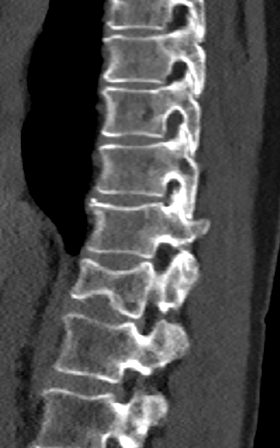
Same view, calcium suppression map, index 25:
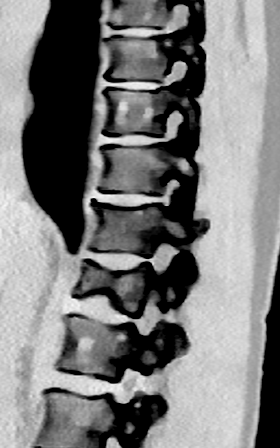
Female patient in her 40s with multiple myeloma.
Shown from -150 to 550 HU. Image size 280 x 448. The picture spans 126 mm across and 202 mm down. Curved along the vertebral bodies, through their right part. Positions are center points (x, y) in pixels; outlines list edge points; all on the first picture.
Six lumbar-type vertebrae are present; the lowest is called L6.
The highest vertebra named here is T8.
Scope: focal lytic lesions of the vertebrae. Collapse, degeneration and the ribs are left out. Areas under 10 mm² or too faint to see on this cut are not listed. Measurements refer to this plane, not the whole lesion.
First image: sagittal CT reformat of the spine, monoenergetic 80 keV image; low-dose technique without contrast.
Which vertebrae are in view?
The image shows T8 to L3.
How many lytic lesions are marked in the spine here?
Six osteolytic lesions.
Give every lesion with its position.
- Osteolytic lesion, 5 mm, at center (118, 15).
- Osteolytic lesion, 6 mm, at center (132, 64).
- Osteolytic lesion, 8 mm, at center (122, 108).
- Osteolytic lesion, 8 mm, at center (148, 113).
- Osteolytic lesion, 6 mm, at center (129, 307).
- Osteolytic lesion, 13 mm, at center (84, 348).